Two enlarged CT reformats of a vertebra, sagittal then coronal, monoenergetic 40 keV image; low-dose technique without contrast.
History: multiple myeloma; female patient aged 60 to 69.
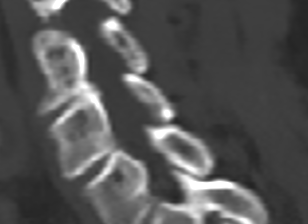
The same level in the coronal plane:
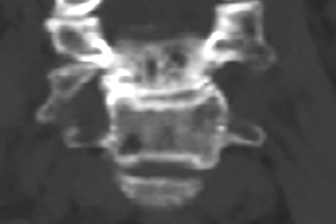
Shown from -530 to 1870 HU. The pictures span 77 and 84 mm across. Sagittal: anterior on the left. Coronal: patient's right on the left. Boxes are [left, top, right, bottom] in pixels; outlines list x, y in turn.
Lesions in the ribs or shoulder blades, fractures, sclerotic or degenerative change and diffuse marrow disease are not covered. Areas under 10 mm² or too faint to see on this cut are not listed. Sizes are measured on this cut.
Region: cervical and thoracic spine.
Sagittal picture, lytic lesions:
6 x 4 mm osteolytic lesion, at [73, 110, 87, 133].
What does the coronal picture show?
5 x 4 mm osteolytic lesion, at [121, 133, 140, 153]. Osteolytic lesion, 6 x 4 mm, at [193, 105, 216, 124].
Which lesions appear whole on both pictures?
The lesion at [73, 110, 87, 133] (sagittal) is the one at [193, 105, 216, 124] (coronal): 4 mm front to back, 6 mm side to side, 6 mm tall.